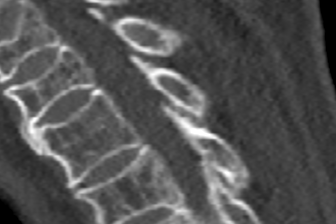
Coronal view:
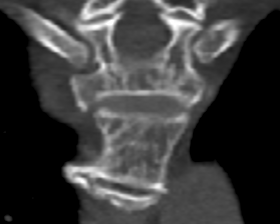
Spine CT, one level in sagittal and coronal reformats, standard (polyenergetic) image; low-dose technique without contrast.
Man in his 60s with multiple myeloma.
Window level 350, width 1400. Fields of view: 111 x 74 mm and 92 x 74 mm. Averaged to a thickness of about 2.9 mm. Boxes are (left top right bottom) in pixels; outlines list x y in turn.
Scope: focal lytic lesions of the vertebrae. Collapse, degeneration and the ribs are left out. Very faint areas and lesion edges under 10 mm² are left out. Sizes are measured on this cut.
Region: thoracic spine.
Centered on T4. Also in view: T2, T3, T5 and T6.
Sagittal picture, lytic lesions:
Lytic lesion, partly visible, at (0 51 14 65). Lytic lesion, 5 mm, at (18 36 29 50). 9 mm lytic lesion, at (18 90 38 111). 4 mm lytic lesion, at (60 65 71 76). Lytic lesion, 18 mm, outline (72 123 82 123 90 134 100 132 103 135 103 142 97 148 83 152 85 156 83 161 77 161 51 148 48 133 58 128 69 128). 15 mm lytic lesion, seen as 2 separate areas, of which the first was measured, outline (145 166 150 169 150 181 145 186 153 197 147 198 143 192 140 192 142 204 141 207 135 209 125 201 125 195 119 191 116 184 125 177 131 180 133 186 137 188 140 184 138 177) and outline (101 192 112 197 114 209 118 207 126 211 117 213 112 223 107 223 107 213 98 202 98 195).
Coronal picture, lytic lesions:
Lytic lesion, partly visible, at (168 0 192 6). Lytic lesion, 11 mm, at (128 69 157 89). Lytic lesion, 10 mm, at (170 45 184 76). Lytic lesion, 10 mm, seen as 2 separate areas, of which the first was measured, outline (153 127 171 129 166 139 166 148 161 155 158 154 156 142 142 138 144 132) and (137 149 157 170).
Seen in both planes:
Sagittal (18 90 38 111) matches coronal (170 45 184 76); AP 7 mm, transverse 5 mm, craniocaudal 10 mm.
Sagittal (60 65 71 76) matches coronal (128 69 157 89); AP 4 mm, transverse 10 mm, craniocaudal 7 mm.